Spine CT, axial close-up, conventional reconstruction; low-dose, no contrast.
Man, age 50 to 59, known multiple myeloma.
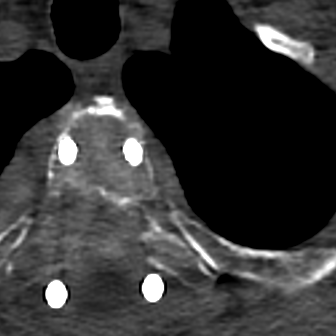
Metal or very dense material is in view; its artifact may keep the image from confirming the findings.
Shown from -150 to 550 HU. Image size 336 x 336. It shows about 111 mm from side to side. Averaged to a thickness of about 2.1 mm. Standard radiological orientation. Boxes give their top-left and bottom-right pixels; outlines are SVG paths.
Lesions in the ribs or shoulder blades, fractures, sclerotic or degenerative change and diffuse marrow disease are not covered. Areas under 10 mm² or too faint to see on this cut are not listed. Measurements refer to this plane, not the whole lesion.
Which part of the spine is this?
The slice lies in the thoracic spine.
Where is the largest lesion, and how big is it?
No lytic lesion was outlined on this cut.